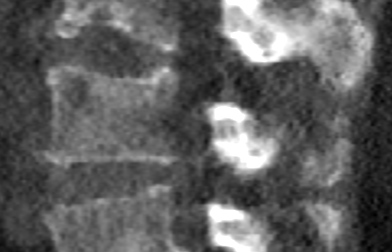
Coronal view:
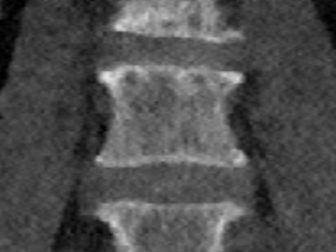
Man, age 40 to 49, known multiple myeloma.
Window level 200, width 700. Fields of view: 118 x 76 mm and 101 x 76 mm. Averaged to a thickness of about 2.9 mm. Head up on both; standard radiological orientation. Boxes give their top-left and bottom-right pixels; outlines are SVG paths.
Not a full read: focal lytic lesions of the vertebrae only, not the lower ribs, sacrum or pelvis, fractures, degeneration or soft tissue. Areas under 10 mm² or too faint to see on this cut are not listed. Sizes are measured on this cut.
Spine CT, one level in sagittal and coronal reformats, virtual monoenergetic reconstruction at 80 keV; non-contrast, dual-layer spectral CT.
The pictures show the lumbar spine.
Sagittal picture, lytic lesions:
Osteolytic lesion, 12 x 8 mm, at x1=59 y1=72 x2=87 y2=107. Osteolytic lesion, 8 x 7 mm, at x1=144 y1=113 x2=168 y2=136. 5 x 3 mm osteolytic lesion, at x1=146 y1=222 x2=161 y2=233.
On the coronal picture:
Osteolytic lesion, 12 x 8 mm, at x1=149 y1=73 x2=174 y2=112. Osteolytic lesion, 12 x 8 mm, at x1=167 y1=214 x2=203 y2=242.
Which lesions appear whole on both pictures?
The lesion at x1=59 y1=72 x2=87 y2=107 (sagittal) is the one at x1=149 y1=73 x2=174 y2=112 (coronal): 8 mm front to back, 8 mm side to side, 12 mm tall.